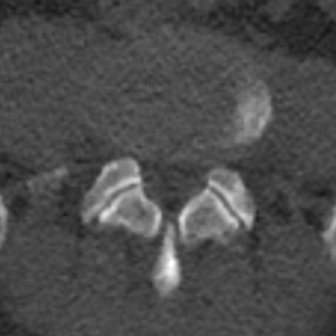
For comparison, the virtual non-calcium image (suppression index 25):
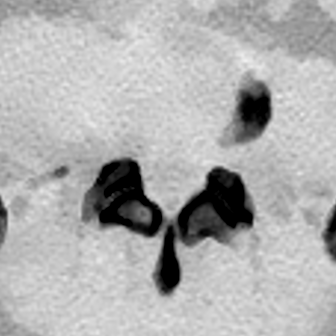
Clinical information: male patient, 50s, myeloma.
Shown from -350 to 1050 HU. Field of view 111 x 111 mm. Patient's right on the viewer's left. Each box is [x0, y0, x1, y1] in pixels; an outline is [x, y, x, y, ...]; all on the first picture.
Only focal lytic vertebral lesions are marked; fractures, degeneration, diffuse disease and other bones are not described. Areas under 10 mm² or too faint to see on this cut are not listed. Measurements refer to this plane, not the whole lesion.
First image: axial CT slice, enlarged on the vertebra, conventional image; unenhanced low-dose dual-energy scan.
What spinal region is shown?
Region: lumbar spine.
The slice cuts parts of L4 and L5.
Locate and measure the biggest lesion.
No lytic lesion was outlined on this cut.